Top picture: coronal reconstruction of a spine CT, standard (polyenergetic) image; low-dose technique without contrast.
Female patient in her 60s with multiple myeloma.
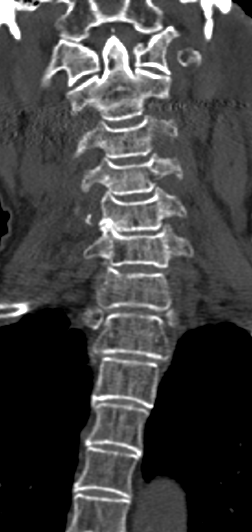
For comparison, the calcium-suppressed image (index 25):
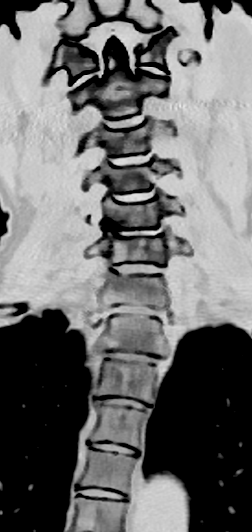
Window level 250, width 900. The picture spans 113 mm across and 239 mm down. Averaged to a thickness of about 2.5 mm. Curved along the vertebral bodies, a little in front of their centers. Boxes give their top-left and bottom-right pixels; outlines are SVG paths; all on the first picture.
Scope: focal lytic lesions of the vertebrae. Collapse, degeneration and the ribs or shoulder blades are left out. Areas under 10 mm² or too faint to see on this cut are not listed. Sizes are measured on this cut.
The image shows C1 to T5.
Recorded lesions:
Focal osteolytic lesion, 12 mm, at x1=102 y1=83 x2=128 y2=99; mean about 70 HU.
Focal osteolytic lesion, 5 mm, at x1=137 y1=128 x2=147 y2=135.
Focal osteolytic lesion, 9 mm, at x1=113 y1=243 x2=127 y2=261.
Focal osteolytic lesion, 8 mm, at x1=101 y1=336 x2=117 y2=346.
Focal osteolytic lesion, 8 mm, at x1=153 y1=335 x2=165 y2=349.
Focal osteolytic lesion, 8 mm, at x1=78 y1=518 x2=93 y2=529.